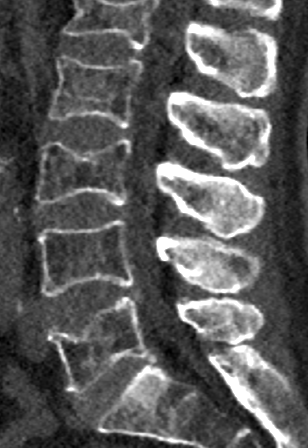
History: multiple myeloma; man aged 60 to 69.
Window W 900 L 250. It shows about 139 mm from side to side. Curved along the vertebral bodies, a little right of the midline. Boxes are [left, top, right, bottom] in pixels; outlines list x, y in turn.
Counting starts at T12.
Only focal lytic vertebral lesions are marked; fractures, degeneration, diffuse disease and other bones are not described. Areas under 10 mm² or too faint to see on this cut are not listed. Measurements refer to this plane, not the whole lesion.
Spine CT, sagittal reformat, conventional reconstruction; low-dose technique without contrast.
Vertebrae in view: T12 to L5.
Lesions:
[{"label": "lytic lesion", "size": "14 mm", "location": "outline [92, 2, 101, 5, 97, 16, 100, 19, 109, 20, 110, 23, 108, 27, 95, 27, 90, 29, 81, 24, 85, 15, 90, 10]"},
{"label": "lytic lesion", "size": "20 mm", "location": "seen as 2 separate areas, of which the first was measured, outline [111, 73, 115, 73, 120, 77, 127, 76, 129, 78, 127, 84, 121, 91, 121, 96, 125, 101, 125, 108, 121, 116, 111, 109, 113, 101, 120, 94, 117, 89, 118, 86, 107, 79, 107, 76] and [64, 68, 80, 86]"},
{"label": "lytic lesion", "size": "24 mm", "location": "seen as 2 separate areas, of which the first was measured, [61, 164, 112, 187] and [48, 145, 62, 167]"},
{"label": "lytic lesion", "size": "6 mm", "location": "[116, 146, 125, 158]"},
{"label": "lytic lesion", "size": "23 mm", "location": "seen as 3 separate areas, of which the first was measured, [99, 228, 127, 277], [46, 235, 69, 272] and [72, 251, 82, 258]"},
{"label": "lytic lesion", "size": "19 mm", "location": "seen as 2 separate areas, of which the first was measured, [103, 313, 136, 350] and [61, 341, 87, 384]"}]